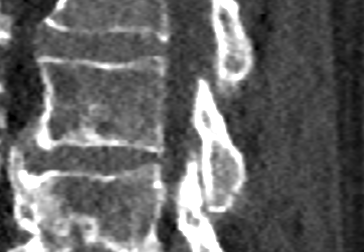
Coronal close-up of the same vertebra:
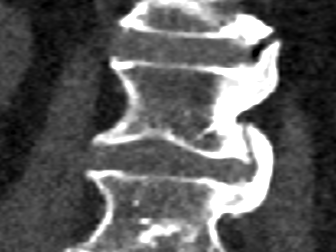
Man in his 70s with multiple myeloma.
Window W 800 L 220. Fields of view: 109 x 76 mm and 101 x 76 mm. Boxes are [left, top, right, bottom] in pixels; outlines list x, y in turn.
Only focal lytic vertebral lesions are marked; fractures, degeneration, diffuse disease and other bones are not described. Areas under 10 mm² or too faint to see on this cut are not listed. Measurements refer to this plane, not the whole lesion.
Sagittal and coronal CT close-ups of one vertebra, standard (polyenergetic) image; unenhanced low-dose dual-energy scan.
The pictures show the lumbar spine.
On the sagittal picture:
| Finding | Size | Location |
|---|---|---|
| focal lytic lesion | 11 mm | [53, 66, 75, 101] |
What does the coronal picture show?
| Finding | Size | Location |
|---|---|---|
| focal lytic lesion | 17 mm | [157, 73, 213, 107] |
| focal lytic lesion | 11 mm | [113, 200, 147, 232] |
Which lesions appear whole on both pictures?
The lesion at [53, 66, 75, 101] (sagittal) is the one at [157, 73, 213, 107] (coronal): 7 mm front to back, 17 mm side to side, 11 mm tall.